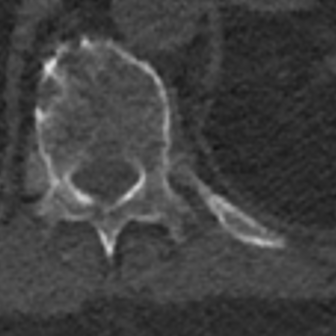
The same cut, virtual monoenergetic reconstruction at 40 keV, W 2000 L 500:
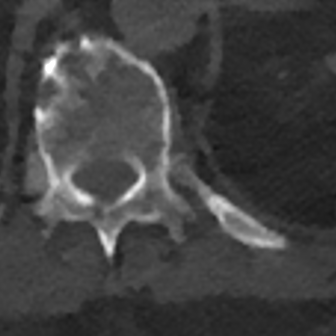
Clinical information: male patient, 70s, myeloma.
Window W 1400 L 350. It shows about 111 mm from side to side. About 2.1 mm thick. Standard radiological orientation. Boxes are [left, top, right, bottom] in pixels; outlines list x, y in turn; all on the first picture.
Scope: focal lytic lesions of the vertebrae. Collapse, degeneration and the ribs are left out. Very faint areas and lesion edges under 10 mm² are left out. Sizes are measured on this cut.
Top picture: transverse CT image centered on the spine, standard (polyenergetic) image; low-dose, no contrast.
Thoracic spine.
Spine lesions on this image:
[{"label": "focal osteolytic lesion", "size": "7 mm", "location": "[39, 82, 55, 99]"},
{"label": "focal osteolytic lesion", "size": "12 mm", "location": "[60, 53, 88, 81]"},
{"label": "focal osteolytic lesion", "size": "12 mm", "location": "outline [110, 59, 114, 59, 118, 66, 131, 70, 132, 76, 122, 77, 112, 72, 109, 74, 110, 86, 102, 86, 98, 80, 98, 74, 107, 70]"}]